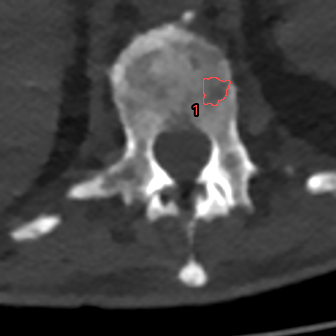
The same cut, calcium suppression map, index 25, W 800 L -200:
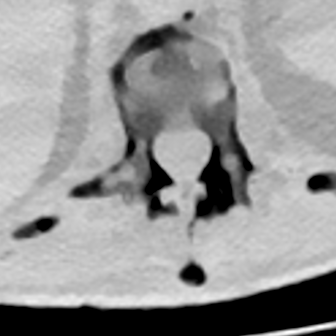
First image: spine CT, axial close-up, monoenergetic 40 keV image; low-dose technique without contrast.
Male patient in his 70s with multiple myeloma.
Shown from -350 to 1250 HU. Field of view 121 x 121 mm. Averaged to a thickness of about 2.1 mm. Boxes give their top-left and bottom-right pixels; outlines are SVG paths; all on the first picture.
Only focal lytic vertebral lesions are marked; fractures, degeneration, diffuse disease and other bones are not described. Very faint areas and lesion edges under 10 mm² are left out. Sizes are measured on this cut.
Thoracic and lumbar spine.
The slice cuts parts of T12 and L1.
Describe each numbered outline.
1. Lytic lesion, 12 x 9 mm, at x1=204 y1=78 x2=229 y2=104.